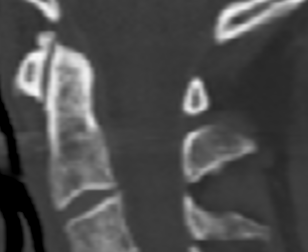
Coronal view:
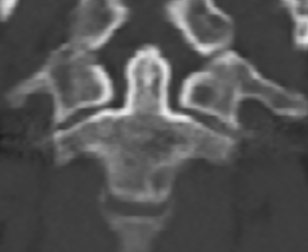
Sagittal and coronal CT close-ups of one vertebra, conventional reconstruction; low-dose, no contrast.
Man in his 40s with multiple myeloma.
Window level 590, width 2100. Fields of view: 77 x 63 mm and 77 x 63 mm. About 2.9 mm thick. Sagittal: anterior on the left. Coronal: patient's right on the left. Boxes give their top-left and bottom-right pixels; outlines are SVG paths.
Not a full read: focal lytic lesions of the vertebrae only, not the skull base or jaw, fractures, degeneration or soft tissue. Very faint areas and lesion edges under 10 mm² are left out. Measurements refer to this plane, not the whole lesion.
Region: cervical spine.
The pictures are centered on C2. Neighbors in view: C1 and C3.
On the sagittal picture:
| Finding | Size | Location |
|---|---|---|
| osteolytic lesion | 0.6 x 0.4 cm | x1=61 y1=132 x2=77 y2=155 |
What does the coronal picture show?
| Label | Size on this cut | Position |
|---|---|---|
| osteolytic lesion | 0.9 x 0.6 cm | x1=145 y1=130 x2=179 y2=152 |
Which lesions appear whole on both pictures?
Sagittal x1=61 y1=132 x2=77 y2=155 matches coronal x1=145 y1=130 x2=179 y2=152; AP 4 mm, transverse 9 mm, craniocaudal 6 mm.